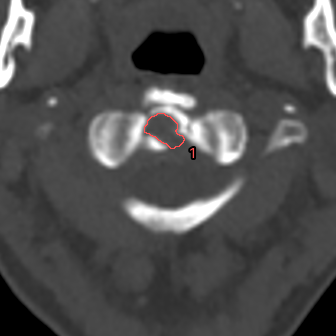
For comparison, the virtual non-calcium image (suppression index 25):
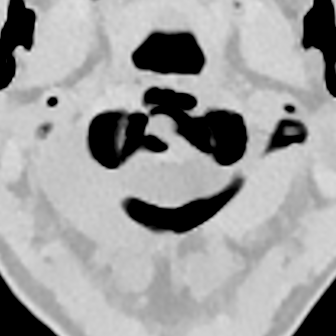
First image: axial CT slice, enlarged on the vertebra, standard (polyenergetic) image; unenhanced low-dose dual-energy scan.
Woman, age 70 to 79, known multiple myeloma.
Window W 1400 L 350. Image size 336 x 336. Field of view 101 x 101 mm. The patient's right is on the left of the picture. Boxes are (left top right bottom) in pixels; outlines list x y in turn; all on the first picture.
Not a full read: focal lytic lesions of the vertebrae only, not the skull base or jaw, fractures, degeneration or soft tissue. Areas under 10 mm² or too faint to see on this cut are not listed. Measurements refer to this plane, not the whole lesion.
Levels in the slice: C1 and C2.
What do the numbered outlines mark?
1. Osteolytic lesion, 12 by 8 mm, at (145 114 183 147); mean about 60 HU.